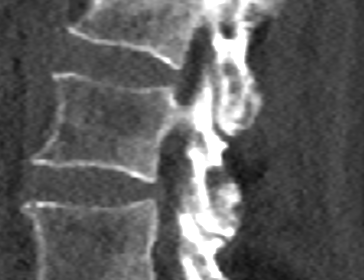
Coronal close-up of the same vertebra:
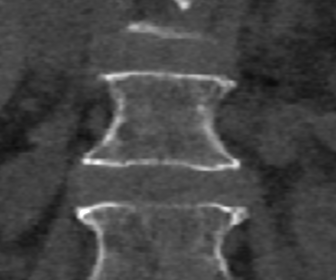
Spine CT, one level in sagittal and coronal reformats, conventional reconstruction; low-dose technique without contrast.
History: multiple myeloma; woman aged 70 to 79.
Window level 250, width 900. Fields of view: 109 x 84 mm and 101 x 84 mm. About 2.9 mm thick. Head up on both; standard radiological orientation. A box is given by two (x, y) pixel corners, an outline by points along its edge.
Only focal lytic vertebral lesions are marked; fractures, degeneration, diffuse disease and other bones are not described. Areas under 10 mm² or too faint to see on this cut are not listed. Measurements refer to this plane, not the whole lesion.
The pictures show the lumbar spine.
The pictures are centered on L2. Also in view: L1 and L3.
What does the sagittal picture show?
Focal osteolytic lesion, 6 x 5 mm, at (59, 122)-(74, 143).
Focal osteolytic lesion, 5 x 4 mm, at (66, 219)-(78, 231).
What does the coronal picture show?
- Focal osteolytic lesion, 6 x 5 mm, at (119, 121)-(134, 141).
- Focal osteolytic lesion, 6 x 5 mm, at (104, 235)-(122, 252).
- Focal osteolytic lesion, 5 x 3 mm, at (125, 215)-(138, 230).
- Focal osteolytic lesion, 11 x 8 mm, at (129, 239)-(157, 272).
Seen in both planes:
The lesion at (59, 122)-(74, 143) (sagittal) is the one at (119, 121)-(134, 141) (coronal): 5 mm front to back, 5 mm side to side, 6 mm tall.
The lesion at (66, 219)-(78, 231) (sagittal) is the one at (125, 215)-(138, 230) (coronal): 4 mm front to back, 4 mm side to side, 5 mm tall.